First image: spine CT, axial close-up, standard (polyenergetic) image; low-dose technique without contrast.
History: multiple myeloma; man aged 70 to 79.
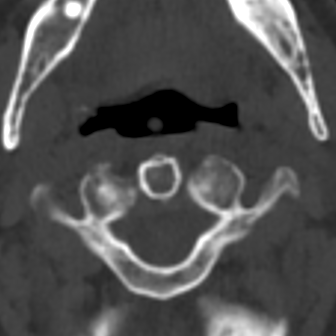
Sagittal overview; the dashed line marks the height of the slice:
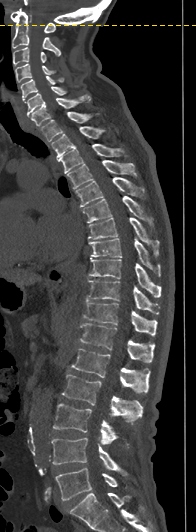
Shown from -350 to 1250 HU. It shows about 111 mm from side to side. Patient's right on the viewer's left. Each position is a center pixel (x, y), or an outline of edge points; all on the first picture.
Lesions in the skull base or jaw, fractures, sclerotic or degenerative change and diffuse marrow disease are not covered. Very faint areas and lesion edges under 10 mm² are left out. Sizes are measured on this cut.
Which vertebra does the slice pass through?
Levels in the slice: C1 and C2.
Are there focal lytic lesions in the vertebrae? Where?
Osteolytic lesion, 9 x 6 mm, at center (161, 178).